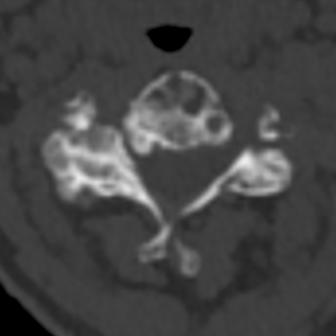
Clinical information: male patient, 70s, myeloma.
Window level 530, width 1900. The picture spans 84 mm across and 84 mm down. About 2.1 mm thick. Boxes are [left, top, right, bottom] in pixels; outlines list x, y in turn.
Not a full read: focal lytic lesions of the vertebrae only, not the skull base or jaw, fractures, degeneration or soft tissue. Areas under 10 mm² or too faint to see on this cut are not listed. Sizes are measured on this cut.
Transverse CT image centered on the spine, conventional reconstruction; non-contrast, dual-layer spectral CT.
Cervical spine.
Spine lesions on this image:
- Lytic lesion, 8 mm, at [185, 87, 204, 113].